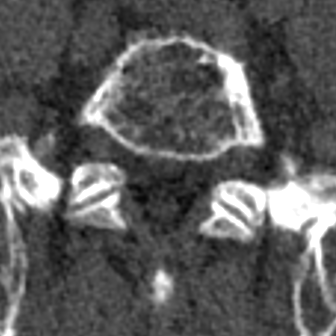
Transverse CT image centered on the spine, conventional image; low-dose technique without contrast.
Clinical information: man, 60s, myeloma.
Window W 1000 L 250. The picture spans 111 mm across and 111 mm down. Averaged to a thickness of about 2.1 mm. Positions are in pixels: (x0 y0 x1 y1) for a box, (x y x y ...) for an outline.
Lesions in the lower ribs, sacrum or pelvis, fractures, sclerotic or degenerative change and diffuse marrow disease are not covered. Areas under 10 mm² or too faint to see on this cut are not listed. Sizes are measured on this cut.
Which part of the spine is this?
Region: lumbar spine.
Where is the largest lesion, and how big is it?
23 x 16 mm lytic lesion, in 2 parts (size of the first), outline (178 42 198 55 193 61 196 66 213 66 219 72 219 85 210 86 207 91 182 91 177 94 171 91 170 79 162 78 163 69 157 62 160 51) and outline (135 87 141 87 139 96 154 105 150 119 154 125 168 116 172 120 172 131 178 143 182 143 186 138 194 140 204 137 207 147 202 151 195 146 190 151 179 151 167 146 154 147 141 141 145 127 130 121 121 112 126 105 129 88); attenuation near 0 HU.